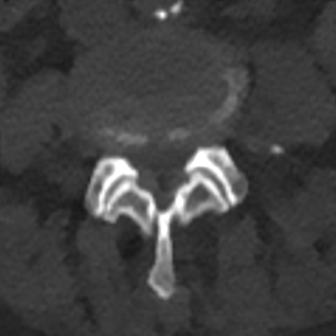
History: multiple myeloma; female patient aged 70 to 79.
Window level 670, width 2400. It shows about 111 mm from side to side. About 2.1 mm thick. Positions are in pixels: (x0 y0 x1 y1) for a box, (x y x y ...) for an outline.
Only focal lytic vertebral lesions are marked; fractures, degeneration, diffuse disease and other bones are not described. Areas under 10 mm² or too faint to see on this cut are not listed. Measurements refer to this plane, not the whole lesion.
Axial CT of the spine, zoomed in, virtual monoenergetic reconstruction at 40 keV; unenhanced low-dose dual-energy scan.
Region: lumbar spine.
Levels in the slice: L3 and L4.
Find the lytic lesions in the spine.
No lytic lesion was outlined on this cut.